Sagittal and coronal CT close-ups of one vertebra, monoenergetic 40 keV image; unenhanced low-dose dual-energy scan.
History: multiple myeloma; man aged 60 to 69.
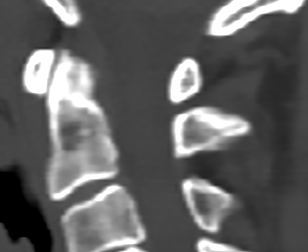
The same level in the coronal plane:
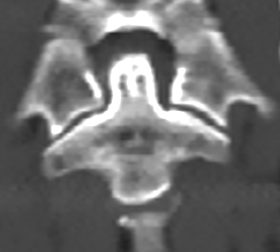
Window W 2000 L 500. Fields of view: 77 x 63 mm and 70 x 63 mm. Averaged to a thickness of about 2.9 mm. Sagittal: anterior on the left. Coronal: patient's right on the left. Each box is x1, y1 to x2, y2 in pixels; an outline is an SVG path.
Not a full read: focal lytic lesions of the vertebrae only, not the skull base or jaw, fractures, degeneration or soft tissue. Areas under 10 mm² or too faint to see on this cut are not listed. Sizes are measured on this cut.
Cervical spine.
The pictures are centered on C2. Neighbors in view: C1 and C3.
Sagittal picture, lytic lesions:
- 7 x 5 mm lytic lesion, at x1=61 y1=124 x2=79 y2=149.
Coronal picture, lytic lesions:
13 x 7 mm lytic lesion, at x1=111 y1=128 x2=161 y2=154.
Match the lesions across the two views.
Sagittal x1=61 y1=124 x2=79 y2=149 matches coronal x1=111 y1=128 x2=161 y2=154; AP 5 mm, transverse 13 mm, craniocaudal 7 mm.